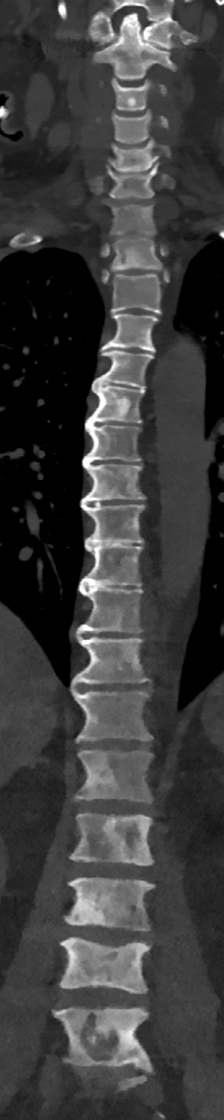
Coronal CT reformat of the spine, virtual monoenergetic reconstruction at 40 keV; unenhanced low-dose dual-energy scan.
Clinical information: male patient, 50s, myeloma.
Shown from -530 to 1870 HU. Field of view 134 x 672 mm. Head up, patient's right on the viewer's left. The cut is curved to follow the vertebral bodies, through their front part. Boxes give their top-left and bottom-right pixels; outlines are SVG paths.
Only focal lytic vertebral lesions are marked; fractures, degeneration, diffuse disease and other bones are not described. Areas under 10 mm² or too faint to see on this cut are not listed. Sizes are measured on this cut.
Levels shown: C1 to L5.
Levels:
C1: x1=90 y1=12 x2=197 y2=49
C2: x1=94 y1=13 x2=175 y2=79
C3: x1=111 y1=79 x2=164 y2=110
C4: x1=112 y1=112 x2=167 y2=142
C5: x1=110 y1=141 x2=171 y2=171
C6: x1=91 y1=164 x2=174 y2=197
C7: x1=110 y1=205 x2=156 y2=234
T1: x1=111 y1=238 x2=162 y2=269
T2: x1=112 y1=274 x2=161 y2=312
T3: x1=103 y1=314 x2=156 y2=350
T4: x1=95 y1=351 x2=153 y2=387
T5: x1=87 y1=386 x2=143 y2=423
T6: x1=84 y1=424 x2=140 y2=461
T7: x1=82 y1=463 x2=145 y2=502
T8: x1=82 y1=505 x2=144 y2=542
T9: x1=81 y1=544 x2=141 y2=585
T10: x1=77 y1=587 x2=141 y2=633
T11: x1=72 y1=637 x2=148 y2=684
T12: x1=72 y1=690 x2=152 y2=741
L1: x1=74 y1=751 x2=153 y2=801
L2: x1=70 y1=814 x2=153 y2=864
L3: x1=64 y1=878 x2=154 y2=930
L4: x1=60 y1=938 x2=149 y2=992
L5: x1=53 y1=1008 x2=151 y2=1070
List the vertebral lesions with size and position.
0.8 x 0.3 cm focal lytic lesion, at x1=120 y1=248 x2=125 y2=261. 1.2 x 0.7 cm focal lytic lesion, at x1=114 y1=552 x2=129 y2=567. Focal lytic lesion, 1.3 x 0.9 cm, at x1=87 y1=833 x2=102 y2=852. 1.0 x 0.8 cm focal lytic lesion, at x1=126 y1=830 x2=138 y2=846. Focal lytic lesion, 0.7 x 0.5 cm, at x1=126 y1=905 x2=135 y2=913. Focal lytic lesion, 3.0 x 2.0 cm, outline M91 1013L96 1017L92 1032L86 1033V1039L92 1046L98 1044L97 1035H99L100 1039H107L112 1034L117 1037L115 1048L106 1052L110 1056L109 1059H93L87 1053V1049L81 1042L82 1029L85 1027L87 1017Z.
In all, six focal lytic lesions on this image. The largest measures 3.0 x 2.0 cm.